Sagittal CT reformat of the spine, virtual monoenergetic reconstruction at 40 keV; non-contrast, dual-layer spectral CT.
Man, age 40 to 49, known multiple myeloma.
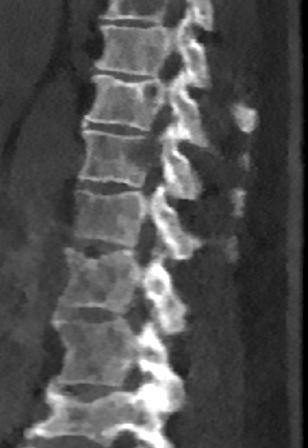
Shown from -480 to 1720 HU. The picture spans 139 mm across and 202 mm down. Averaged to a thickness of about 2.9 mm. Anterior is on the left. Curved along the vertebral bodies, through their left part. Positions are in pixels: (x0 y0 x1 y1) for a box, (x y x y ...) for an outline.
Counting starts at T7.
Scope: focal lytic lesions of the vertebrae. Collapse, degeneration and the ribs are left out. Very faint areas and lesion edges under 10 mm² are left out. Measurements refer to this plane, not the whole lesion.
The image shows T7 to L2.
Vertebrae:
T7: (104 0 211 28)
T8: (95 9 255 131)
T9: (84 71 207 145)
T10: (78 125 242 209)
T11: (74 185 235 259)
T12: (60 249 185 332)
L1: (52 318 184 412)
L2: (26 382 172 447)
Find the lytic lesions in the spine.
Focal lytic lesion, partly shown, at (121 0 162 14). Focal lytic lesion, 6 by 5 mm, at (148 47 158 59). 8 by 6 mm focal lytic lesion, at (145 83 159 98). 6 by 4 mm focal lytic lesion, at (89 164 97 174). 6 by 4 mm focal lytic lesion, at (97 135 105 147). Focal lytic lesion, 14 by 11 mm, at (124 139 148 166). Focal lytic lesion, 8 by 6 mm, at (74 192 88 207). Focal lytic lesion, 7 by 5 mm, at (91 290 105 300). 7 by 5 mm focal lytic lesion, at (86 362 101 372). Focal lytic lesion, 7 by 4 mm, at (69 412 83 420).
In all, ten focal lytic lesions on this image.